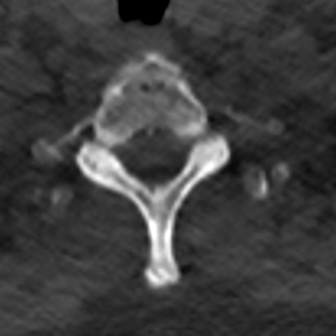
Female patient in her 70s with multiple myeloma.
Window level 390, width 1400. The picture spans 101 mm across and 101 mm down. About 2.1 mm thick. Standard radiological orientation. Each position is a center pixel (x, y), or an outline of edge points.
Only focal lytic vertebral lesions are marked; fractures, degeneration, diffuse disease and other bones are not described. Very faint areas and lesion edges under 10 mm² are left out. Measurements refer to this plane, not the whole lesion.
Axial CT slice, enlarged on the vertebra, conventional reconstruction; low-dose, no contrast.
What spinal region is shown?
Cervical and thoracic spine.
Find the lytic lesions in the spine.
No lytic lesion was outlined on this cut.